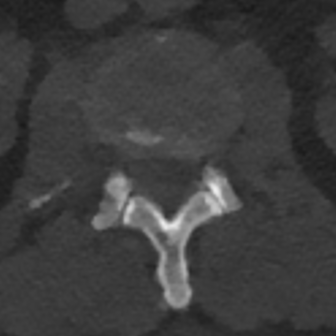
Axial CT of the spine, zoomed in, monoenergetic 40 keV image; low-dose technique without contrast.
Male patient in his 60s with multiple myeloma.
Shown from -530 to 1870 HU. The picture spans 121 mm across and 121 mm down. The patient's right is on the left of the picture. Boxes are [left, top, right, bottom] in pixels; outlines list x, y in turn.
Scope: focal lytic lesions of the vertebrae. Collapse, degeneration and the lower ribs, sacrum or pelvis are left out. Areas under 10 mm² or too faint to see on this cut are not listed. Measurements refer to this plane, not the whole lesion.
The slice lies in the lumbar spine.
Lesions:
No lytic lesion was outlined on this cut.